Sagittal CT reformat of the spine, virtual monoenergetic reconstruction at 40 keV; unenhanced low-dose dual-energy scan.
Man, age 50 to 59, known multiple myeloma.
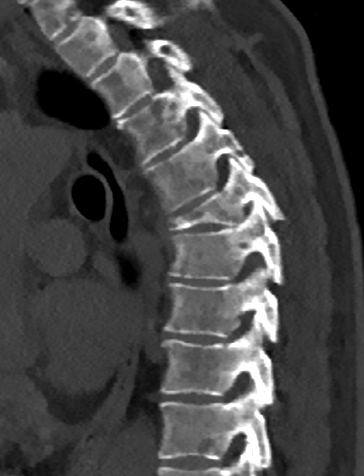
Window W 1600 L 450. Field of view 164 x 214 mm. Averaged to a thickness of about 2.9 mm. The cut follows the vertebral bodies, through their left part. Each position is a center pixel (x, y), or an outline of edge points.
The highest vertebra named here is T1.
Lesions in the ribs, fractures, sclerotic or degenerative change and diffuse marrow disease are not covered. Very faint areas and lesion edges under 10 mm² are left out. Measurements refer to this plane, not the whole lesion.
The image shows T1 to T11.
Findings:
| Finding | Size | Location |
|---|---|---|
| focal lytic lesion | 5 x 4 mm | center (91, 36) |
| focal lytic lesion | 14 x 9 mm | outline (113, 72) (118, 73) (123, 88) (131, 93) (126, 99) (116, 101) (115, 90) (102, 84) (102, 81) |
| focal lytic lesion | 6 x 4 mm | center (150, 142) |
| focal lytic lesion | 11 x 6 mm | center (156, 112) |
| focal lytic lesion | 12 x 8 mm | center (200, 357) |
| focal lytic lesion | 8 x 5 mm | center (204, 445) |